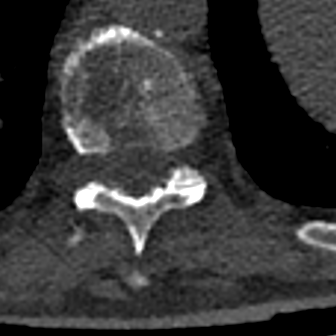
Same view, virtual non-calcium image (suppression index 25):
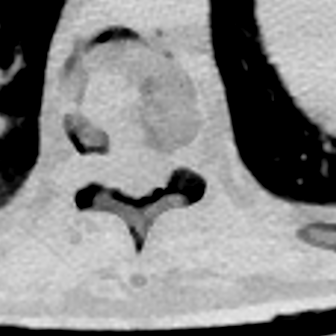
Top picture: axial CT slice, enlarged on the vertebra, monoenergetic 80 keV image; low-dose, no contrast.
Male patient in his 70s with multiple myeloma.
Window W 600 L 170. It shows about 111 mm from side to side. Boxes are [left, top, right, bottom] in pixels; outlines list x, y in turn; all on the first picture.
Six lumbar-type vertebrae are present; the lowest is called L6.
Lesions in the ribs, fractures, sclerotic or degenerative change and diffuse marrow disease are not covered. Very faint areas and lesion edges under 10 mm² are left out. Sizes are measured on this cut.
Region: thoracic spine.
The slice cuts parts of T10 and T11.
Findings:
| Finding | Size | Location |
|---|---|---|
| lytic lesion | 24 x 14 mm | in 2 parts (size of the first), [82, 49, 123, 121] and [122, 88, 136, 101] |